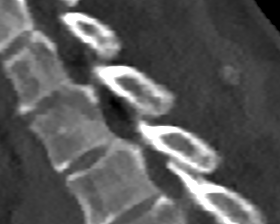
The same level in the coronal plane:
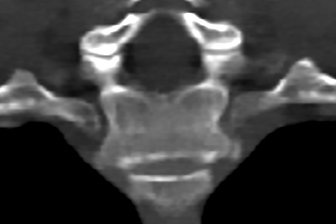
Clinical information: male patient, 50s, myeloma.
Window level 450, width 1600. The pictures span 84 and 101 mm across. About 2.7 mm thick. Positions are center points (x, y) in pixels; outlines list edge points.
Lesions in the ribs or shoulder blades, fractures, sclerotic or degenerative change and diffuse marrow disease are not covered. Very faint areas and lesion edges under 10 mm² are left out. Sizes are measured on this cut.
Two enlarged CT reformats of a vertebra, sagittal then coronal, 40 keV virtual monoenergetic image; low-dose, no contrast.
Cervical and thoracic spine.
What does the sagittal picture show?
Focal lytic lesion, 12 x 5 mm, outline (68, 91) (82, 92) (95, 111) (95, 117) (91, 119) (82, 113) (76, 102) (64, 101) (62, 95).
Focal lytic lesion, 5 x 4 mm, at center (165, 215).
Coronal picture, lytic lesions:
Focal lytic lesion, 8 x 4 mm, at center (192, 98).
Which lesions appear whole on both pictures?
The lesion at center (79, 105) (sagittal) is the one at center (192, 98) (coronal): 10 mm front to back, 8 mm side to side, 8 mm tall.